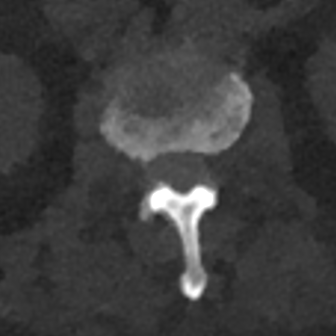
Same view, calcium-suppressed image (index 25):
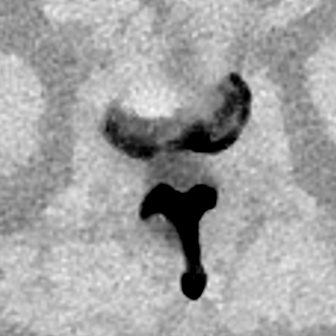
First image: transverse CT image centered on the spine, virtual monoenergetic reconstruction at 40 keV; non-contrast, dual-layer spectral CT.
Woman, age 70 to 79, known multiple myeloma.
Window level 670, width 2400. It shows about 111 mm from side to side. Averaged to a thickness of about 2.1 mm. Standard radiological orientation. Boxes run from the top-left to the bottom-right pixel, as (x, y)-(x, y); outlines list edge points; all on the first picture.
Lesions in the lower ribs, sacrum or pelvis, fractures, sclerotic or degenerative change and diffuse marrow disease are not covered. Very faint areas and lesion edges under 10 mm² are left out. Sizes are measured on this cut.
Lumbar spine.
Vertebra: (100, 77)-(250, 299).
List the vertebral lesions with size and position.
No lytic lesion is recorded on this cut.